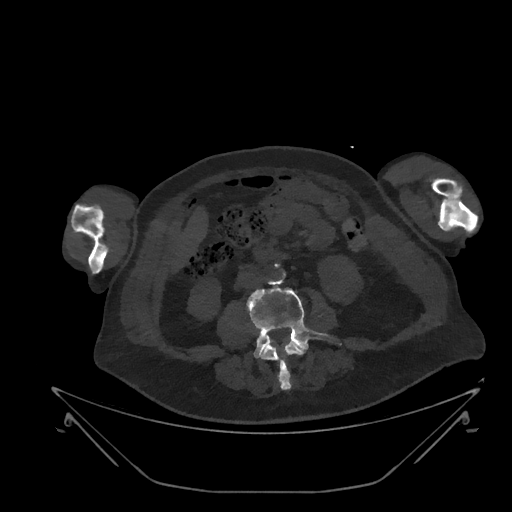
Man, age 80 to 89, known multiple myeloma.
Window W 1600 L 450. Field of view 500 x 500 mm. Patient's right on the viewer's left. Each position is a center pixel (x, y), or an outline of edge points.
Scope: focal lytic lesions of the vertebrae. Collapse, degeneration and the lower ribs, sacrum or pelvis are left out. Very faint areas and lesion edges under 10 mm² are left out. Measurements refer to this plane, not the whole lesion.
Transverse CT image of the body, monoenergetic 40 keV image; low-dose, no contrast.
Lumbar spine.
Levels in the slice: L3 and L4.
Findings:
Lytic lesion, 20 by 8 mm, at center (295, 306).
In all, one lytic lesion on this image.